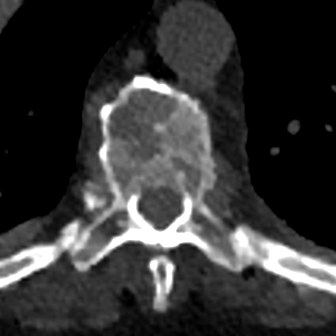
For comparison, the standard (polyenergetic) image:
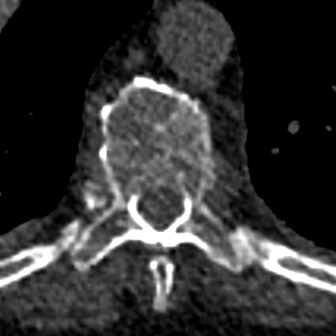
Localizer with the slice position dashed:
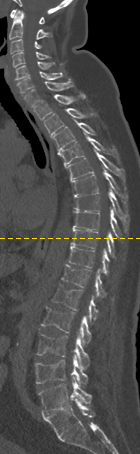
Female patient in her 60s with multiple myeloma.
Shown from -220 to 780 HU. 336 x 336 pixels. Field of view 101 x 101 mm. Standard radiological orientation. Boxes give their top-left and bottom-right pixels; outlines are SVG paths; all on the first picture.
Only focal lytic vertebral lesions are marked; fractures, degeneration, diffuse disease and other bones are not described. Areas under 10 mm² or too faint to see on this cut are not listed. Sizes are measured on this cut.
First image: transverse CT image centered on the spine, virtual monoenergetic reconstruction at 40 keV; unenhanced low-dose dual-energy scan.
The slice cuts parts of T8 and T9.
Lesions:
Lytic lesion, 2.1 x 1.7 cm, at x1=109 y1=91 x2=175 y2=158.
Lytic lesion, 0.7 x 0.5 cm, at x1=113 y1=164 x2=130 y2=185.
Lytic lesion, 1.0 x 0.5 cm, outline M176 159L200 172L198 185H191L185 172L176 165Z.